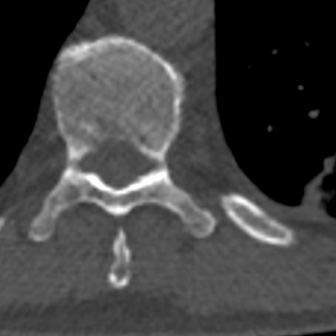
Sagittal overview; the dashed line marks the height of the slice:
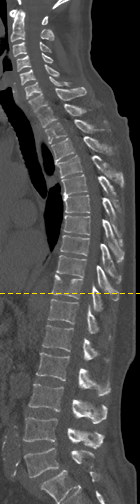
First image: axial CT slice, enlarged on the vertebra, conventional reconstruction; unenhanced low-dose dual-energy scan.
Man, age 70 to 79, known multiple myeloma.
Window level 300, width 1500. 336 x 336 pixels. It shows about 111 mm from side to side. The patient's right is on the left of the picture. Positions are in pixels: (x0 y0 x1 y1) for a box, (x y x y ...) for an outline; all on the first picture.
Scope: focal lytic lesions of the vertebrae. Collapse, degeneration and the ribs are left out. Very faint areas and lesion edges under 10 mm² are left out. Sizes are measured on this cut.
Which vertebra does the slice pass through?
The slice cuts parts of T9 and T10.
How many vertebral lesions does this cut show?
No lytic lesion was outlined on this cut.